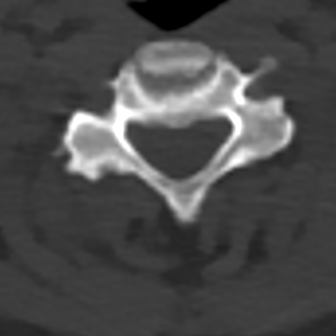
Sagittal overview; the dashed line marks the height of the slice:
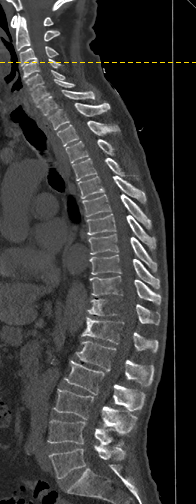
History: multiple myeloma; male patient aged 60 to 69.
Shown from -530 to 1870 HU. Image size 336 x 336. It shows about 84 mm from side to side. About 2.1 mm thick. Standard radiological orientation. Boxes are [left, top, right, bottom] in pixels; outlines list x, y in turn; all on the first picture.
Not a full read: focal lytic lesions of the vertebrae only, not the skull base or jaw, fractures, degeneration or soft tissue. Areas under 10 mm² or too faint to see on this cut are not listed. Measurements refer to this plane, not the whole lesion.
Top picture: spine CT, axial close-up, virtual monoenergetic reconstruction at 40 keV; unenhanced low-dose dual-energy scan.
Levels in the slice: C3 and C4.
C4 lies at [61, 58, 294, 221].
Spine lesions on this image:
No focal lytic lesion is marked on this image.